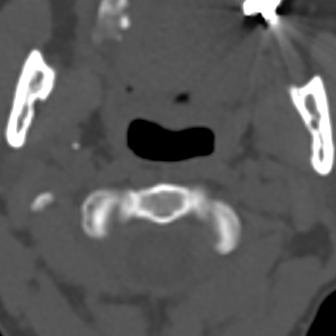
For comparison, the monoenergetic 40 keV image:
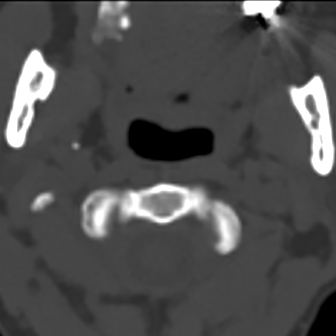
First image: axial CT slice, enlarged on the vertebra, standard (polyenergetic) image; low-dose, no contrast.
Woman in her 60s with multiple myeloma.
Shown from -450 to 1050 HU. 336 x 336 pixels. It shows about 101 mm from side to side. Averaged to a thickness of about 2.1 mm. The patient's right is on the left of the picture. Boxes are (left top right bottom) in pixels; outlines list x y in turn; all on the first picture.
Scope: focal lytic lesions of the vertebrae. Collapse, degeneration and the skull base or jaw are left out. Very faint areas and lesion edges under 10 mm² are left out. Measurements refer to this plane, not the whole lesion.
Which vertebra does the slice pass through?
The slice cuts parts of C1 and C2.
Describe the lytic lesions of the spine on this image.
No focal lytic lesion is marked on this image.